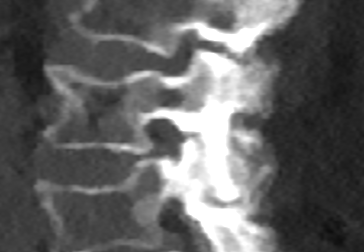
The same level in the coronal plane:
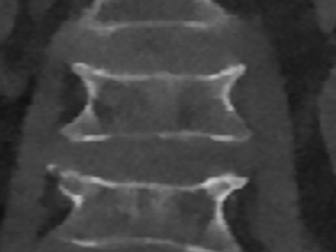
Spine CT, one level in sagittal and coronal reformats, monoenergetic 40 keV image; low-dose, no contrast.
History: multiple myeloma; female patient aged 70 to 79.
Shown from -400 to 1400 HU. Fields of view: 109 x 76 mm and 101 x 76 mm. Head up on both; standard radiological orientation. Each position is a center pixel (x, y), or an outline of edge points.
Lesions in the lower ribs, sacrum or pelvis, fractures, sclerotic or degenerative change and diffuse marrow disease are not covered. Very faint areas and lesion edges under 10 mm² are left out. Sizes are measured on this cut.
The pictures show the lumbar spine.
Centered on L2. Also in view: L1 and L3.
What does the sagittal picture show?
Partly visible lytic lesion, at center (105, 10). Lytic lesion, 9 x 4 mm, seen as 2 separate areas, of which the first was measured, outline (91, 92) (100, 95) (108, 92) (118, 93) (119, 99) (111, 106) (100, 106) and center (95, 119).
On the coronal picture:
8 x 6 mm lytic lesion, outline (99, 99) (106, 105) (119, 108) (120, 113) (112, 114) (110, 120) (101, 120) (93, 109). Lytic lesion, 7 x 6 mm, outline (180, 107) (188, 107) (197, 115) (190, 121) (192, 128) (178, 126). 16 x 11 mm lytic lesion, outline (199, 189) (204, 190) (212, 200) (213, 215) (206, 225) (202, 242) (192, 242) (197, 226) (179, 216) (174, 197) (184, 192) (195, 193).